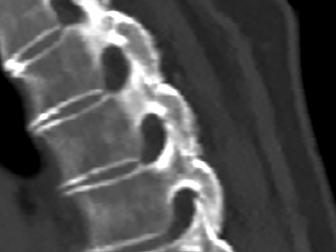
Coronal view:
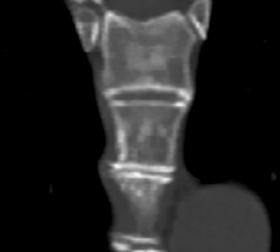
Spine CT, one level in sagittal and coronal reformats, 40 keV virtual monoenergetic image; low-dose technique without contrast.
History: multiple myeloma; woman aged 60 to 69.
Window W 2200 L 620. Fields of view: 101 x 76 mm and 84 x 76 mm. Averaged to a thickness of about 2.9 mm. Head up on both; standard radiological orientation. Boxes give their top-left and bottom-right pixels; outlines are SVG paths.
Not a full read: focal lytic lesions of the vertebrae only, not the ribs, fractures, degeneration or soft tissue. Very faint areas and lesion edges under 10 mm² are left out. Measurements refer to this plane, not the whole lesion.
The pictures show the thoracic spine.
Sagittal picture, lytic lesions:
| Finding | Size | Location |
|---|---|---|
| focal osteolytic lesion | 12 x 8 mm | outline M93 138L107 144L108 156L104 164L80 172L76 169V160Z |
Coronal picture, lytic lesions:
| Label | Size on this cut | Position |
|---|---|---|
| focal osteolytic lesion | 9 x 5 mm | outline M153 135L166 141L164 161L154 158L150 144Z |
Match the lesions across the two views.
The lesion at x1=76 y1=138 x2=108 y2=172 (sagittal) is the one at x1=150 y1=135 x2=166 y2=161 (coronal): 10 mm front to back, 5 mm side to side, 10 mm tall.